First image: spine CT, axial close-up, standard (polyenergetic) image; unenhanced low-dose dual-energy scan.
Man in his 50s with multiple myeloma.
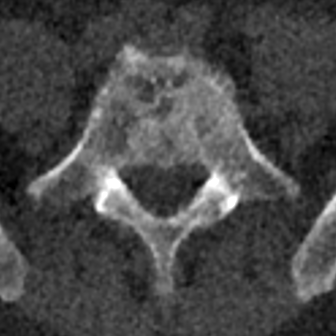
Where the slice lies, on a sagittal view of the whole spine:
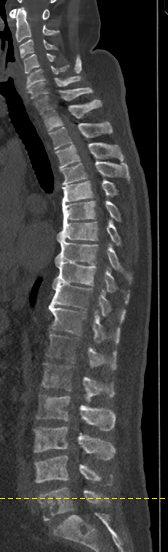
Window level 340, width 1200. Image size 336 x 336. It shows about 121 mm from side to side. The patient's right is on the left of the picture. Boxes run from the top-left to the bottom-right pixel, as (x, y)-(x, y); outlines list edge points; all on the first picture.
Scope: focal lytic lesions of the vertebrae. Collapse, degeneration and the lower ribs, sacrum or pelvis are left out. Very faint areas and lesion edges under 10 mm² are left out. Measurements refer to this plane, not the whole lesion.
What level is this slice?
The slice passes through L5.
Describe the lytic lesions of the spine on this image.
11 x 7 mm lytic lesion, in 2 parts (size of the first), (130, 78)-(153, 102) and (173, 74)-(185, 86); attenuation near 50 HU.